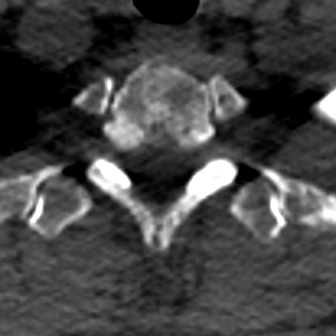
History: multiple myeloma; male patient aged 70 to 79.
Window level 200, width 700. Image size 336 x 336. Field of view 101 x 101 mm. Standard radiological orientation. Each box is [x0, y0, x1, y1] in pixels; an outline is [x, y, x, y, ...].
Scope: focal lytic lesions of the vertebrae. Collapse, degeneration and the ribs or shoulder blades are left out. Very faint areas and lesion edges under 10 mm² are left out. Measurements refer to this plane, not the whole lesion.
Transverse CT image centered on the spine, conventional image; non-contrast, dual-layer spectral CT.
The slice lies in the thoracic spine.
The slice cuts parts of T1 and T2.
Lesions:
8 by 6 mm focal lytic lesion, at [167, 88, 188, 110].
In all, one focal lytic lesion on this image.